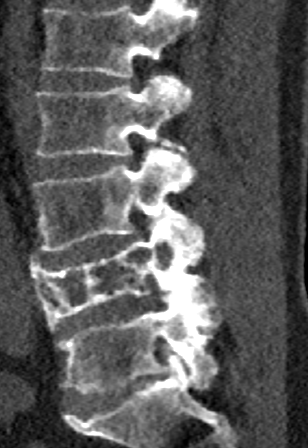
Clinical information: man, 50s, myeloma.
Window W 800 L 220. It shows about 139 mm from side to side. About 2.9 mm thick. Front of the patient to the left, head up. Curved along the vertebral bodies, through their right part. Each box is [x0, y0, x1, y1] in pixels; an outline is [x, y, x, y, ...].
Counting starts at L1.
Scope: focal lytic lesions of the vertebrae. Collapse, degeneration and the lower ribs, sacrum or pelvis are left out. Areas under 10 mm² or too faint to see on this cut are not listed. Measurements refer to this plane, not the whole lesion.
Spine CT, sagittal reformat, standard (polyenergetic) image; low-dose technique without contrast.
Vertebrae in view: L1 to L5.
Recorded lesions:
- Focal osteolytic lesion, 8 x 5 mm, at [59, 17, 70, 33].
- Focal osteolytic lesion, 14 x 8 mm, at [81, 190, 102, 218]; mean about 20 HU.
- Focal osteolytic lesion, 16 x 10 mm, at [63, 271, 84, 304]; mean about 60 HU.
- Focal osteolytic lesion, 19 x 13 mm, seen as 2 separate areas, of which the first was measured, outline [112, 260, 114, 260, 118, 266, 125, 269, 133, 269, 133, 271, 115, 275, 112, 278, 114, 283, 112, 293, 109, 293, 105, 290, 101, 291, 97, 289, 102, 279, 96, 275, 96, 268, 106, 266] and [128, 250, 149, 261]; mean about 40 HU.